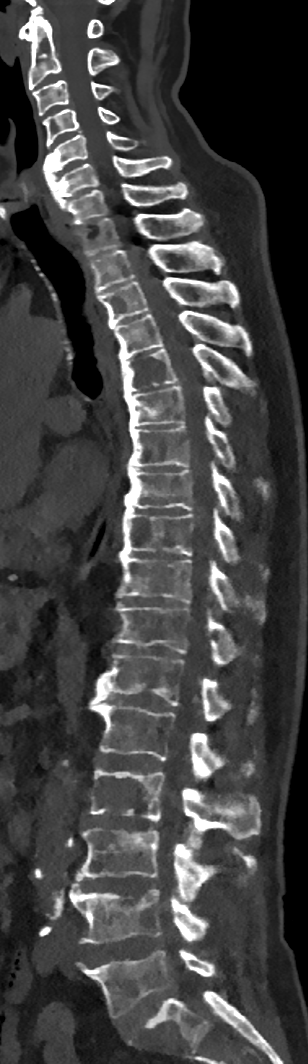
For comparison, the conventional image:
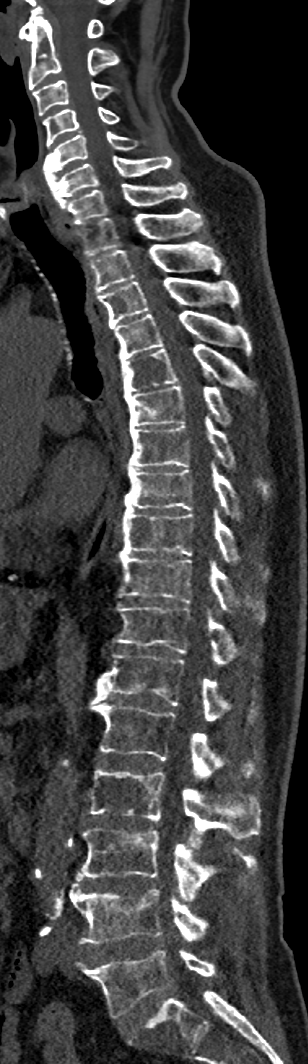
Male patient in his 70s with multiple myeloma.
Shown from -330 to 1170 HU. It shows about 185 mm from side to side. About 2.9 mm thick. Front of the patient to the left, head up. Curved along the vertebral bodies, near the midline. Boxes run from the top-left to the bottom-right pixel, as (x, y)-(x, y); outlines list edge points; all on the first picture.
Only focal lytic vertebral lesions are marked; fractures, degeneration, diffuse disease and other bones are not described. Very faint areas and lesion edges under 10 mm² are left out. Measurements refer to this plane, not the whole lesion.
Top picture: spine CT, sagittal reformat, virtual monoenergetic reconstruction at 40 keV; low-dose technique without contrast.
Vertebrae in view: C1 to L5.
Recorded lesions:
[{"label": "focal osteolytic lesion", "size": "17 x 8 mm", "location": "(36, 38)-(49, 64)"},
{"label": "focal osteolytic lesion", "size": "9 x 6 mm", "location": "(50, 120)-(59, 133)"},
{"label": "focal osteolytic lesion", "size": "11 x 6 mm", "location": "(91, 198)-(102, 213)"},
{"label": "focal osteolytic lesion", "size": "10 x 6 mm", "location": "(87, 225)-(98, 239)"},
{"label": "focal osteolytic lesion", "size": "7 x 5 mm", "location": "(121, 266)-(129, 276)"},
{"label": "focal osteolytic lesion", "size": "12 x 9 mm", "location": "(111, 296)-(126, 313)"},
{"label": "focal osteolytic lesion", "size": "5 x 3 mm", "location": "(132, 286)-(137, 292)"},
{"label": "focal osteolytic lesion", "size": "8 x 2 mm", "location": "(129, 344)-(142, 347)"},
{"label": "focal osteolytic lesion", "size": "12 x 4 mm", "location": "(144, 320)-(154, 338)"},
{"label": "focal osteolytic lesion", "size": "24 x 17 mm", "location": "outline (134, 357) (162, 360) (165, 363) (165, 379) (161, 382) (151, 380) (147, 384) (133, 385) (132, 381) (135, 376) (135, 369) (131, 367) (131, 363) (135, 359)"},
{"label": "focal osteolytic lesion", "size": "6 x 3 mm", "location": "(163, 408)-(169, 415)"},
{"label": "focal osteolytic lesion", "size": "7 x 3 mm", "location": "(172, 391)-(176, 401)"},
{"label": "focal osteolytic lesion", "size": "10 x 6 mm", "location": "(143, 447)-(152, 462)"},
{"label": "focal osteolytic lesion", "size": "13 x 6 mm", "location": "(158, 439)-(167, 460)"},
{"label": "focal osteolytic lesion", "size": "4 x 3 mm", "location": "(181, 435)-(186, 441)"},
{"label": "focal osteolytic lesion", "size": "8 x 7 mm", "location": "(170, 475)-(181, 487)"},
{"label": "focal osteolytic lesion", "size": "19 x 13 mm", "location": "(131, 517)-(152, 547)"},
{"label": "focal osteolytic lesion", "size": "10 x 8 mm", "location": "(163, 531)-(175, 546)"},
{"label": "focal osteolytic lesion", "size": "9 x 6 mm", "location": "(133, 611)-(144, 624)"},
{"label": "focal osteolytic lesion", "size": "12 x 9 mm", "location": "(144, 668)-(158, 687)"},
{"label": "focal osteolytic lesion", "size": "35 x 21 mm", "location": "outline (102, 776) (119, 779) (130, 778) (138, 781) (143, 786) (141, 792) (145, 795) (142, 800) (147, 803) (147, 810) (136, 813) (134, 808) (119, 811) (114, 811) (108, 806) (99, 808) (94, 790) (99, 783) (98, 779)"},
{"label": "focal osteolytic lesion", "size": "12 x 8 mm", "location": "(89, 854)-(107, 872)"},
{"label": "focal osteolytic lesion", "size": "15 x 10 mm", "location": "seen as 2 separate areas, of which the first was measured, (139, 905)-(155, 929) and (99, 905)-(111, 925)"},
{"label": "focal osteolytic lesion", "size": "16 x 11 mm", "location": "(116, 979)-(138, 997)"}]